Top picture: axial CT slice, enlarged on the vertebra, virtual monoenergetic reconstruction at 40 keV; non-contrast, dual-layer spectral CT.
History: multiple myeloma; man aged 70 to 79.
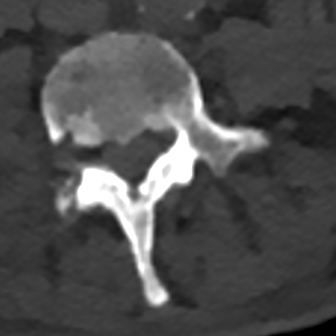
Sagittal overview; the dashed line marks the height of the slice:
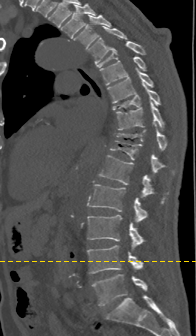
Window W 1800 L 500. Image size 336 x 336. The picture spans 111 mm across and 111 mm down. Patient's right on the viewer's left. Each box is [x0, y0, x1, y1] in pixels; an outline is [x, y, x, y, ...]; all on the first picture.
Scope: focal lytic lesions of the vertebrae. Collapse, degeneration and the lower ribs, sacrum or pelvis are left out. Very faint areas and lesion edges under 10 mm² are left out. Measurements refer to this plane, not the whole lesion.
This is L4.
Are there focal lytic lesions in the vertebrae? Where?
- Focal lytic lesion, 0.7 x 0.5 cm, at [73, 63, 90, 83].